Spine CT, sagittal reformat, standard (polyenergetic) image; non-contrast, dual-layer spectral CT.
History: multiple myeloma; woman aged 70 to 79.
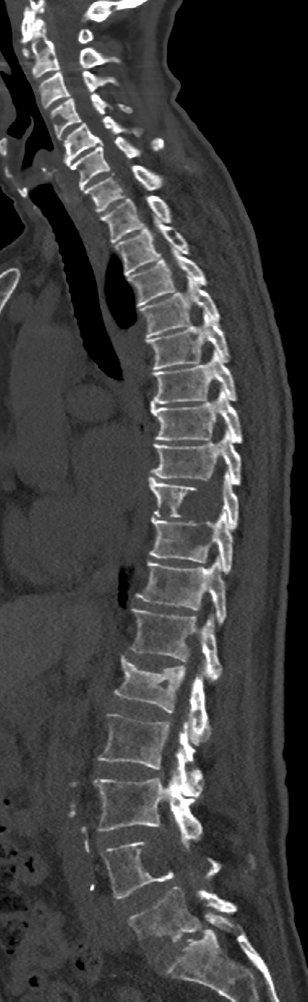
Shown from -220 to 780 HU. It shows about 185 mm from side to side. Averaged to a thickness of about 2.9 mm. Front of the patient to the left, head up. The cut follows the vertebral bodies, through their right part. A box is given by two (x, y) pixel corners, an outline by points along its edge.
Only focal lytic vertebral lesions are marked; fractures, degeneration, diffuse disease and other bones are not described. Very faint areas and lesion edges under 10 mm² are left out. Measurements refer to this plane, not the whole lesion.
Levels shown: C1 to L5.
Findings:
| Label | Size on this cut | Position |
|---|---|---|
| focal lytic lesion | 8 x 5 mm | (37, 39)-(45, 51) |
| focal lytic lesion | 8 x 6 mm | (53, 114)-(66, 124) |
| focal lytic lesion | 5 x 3 mm | (77, 164)-(85, 169) |
| focal lytic lesion | 6 x 3 mm | (114, 211)-(122, 216) |
| focal lytic lesion | 9 x 4 mm | (169, 230)-(179, 242) |
| focal lytic lesion | 7 x 5 mm | (186, 350)-(194, 360) |
| focal lytic lesion | 6 x 4 mm | (165, 383)-(171, 390) |
| focal lytic lesion | 5 x 3 mm | (172, 454)-(177, 462) |
| focal lytic lesion | 6 x 3 mm | (195, 465)-(201, 471) |
| focal lytic lesion | 30 x 15 mm | in 2 parts (size of the first), outline (198, 487) (220, 487) (220, 506) (203, 505) (196, 507) (190, 515) (180, 514) (177, 509) (182, 503) (183, 498) (188, 492) (197, 491) and (159, 501)-(169, 518) |
| focal lytic lesion | 18 x 14 mm | outline (200, 525) (206, 525) (210, 530) (210, 533) (208, 535) (208, 541) (204, 544) (188, 548) (190, 543) (188, 540) (190, 537) (188, 534) (182, 532) (182, 526) (195, 527) |
| focal lytic lesion | 9 x 6 mm | (157, 574)-(166, 588) |
| focal lytic lesion | 14 x 6 mm | (143, 623)-(153, 645) |
| focal lytic lesion | 6 x 4 mm | (161, 680)-(168, 688) |
| focal lytic lesion | 7 x 4 mm | (112, 739)-(119, 749) |
| focal lytic lesion | 7 x 4 mm | (107, 797)-(115, 804) |
| focal lytic lesion | 23 x 13 mm | outline (146, 844) (151, 844) (153, 846) (155, 850) (155, 859) (166, 866) (168, 870) (167, 872) (159, 876) (152, 876) (144, 869) (140, 858) (142, 849) (139, 848) (139, 846) |
| focal lytic lesion | 18 x 8 mm | (142, 936)-(171, 949) |
| focal lytic lesion | 7 x 5 mm | (161, 912)-(172, 920) |